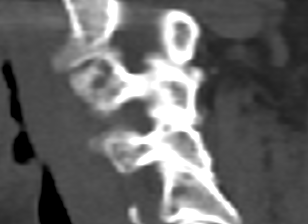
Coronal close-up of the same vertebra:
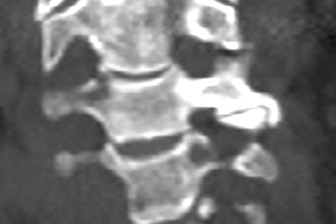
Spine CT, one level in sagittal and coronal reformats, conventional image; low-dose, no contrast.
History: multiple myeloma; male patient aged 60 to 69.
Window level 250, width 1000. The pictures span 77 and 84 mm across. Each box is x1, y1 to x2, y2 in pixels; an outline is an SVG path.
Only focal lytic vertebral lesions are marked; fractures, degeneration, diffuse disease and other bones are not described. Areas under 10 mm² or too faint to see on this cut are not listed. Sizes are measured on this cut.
Region: cervical spine.
Centered on C3. Neighbors in view: C2, C4 and C5.
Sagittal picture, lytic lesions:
- Focal osteolytic lesion, 6 x 4 mm, at x1=93 y1=64 x2=112 y2=87.
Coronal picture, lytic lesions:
- Focal osteolytic lesion, 8 x 5 mm, at x1=86 y1=76 x2=108 y2=102.
- Focal osteolytic lesion, 6 x 4 mm, at x1=188 y1=141 x2=205 y2=163.
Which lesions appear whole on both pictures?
Sagittal x1=93 y1=64 x2=112 y2=87 matches coronal x1=86 y1=76 x2=108 y2=102.